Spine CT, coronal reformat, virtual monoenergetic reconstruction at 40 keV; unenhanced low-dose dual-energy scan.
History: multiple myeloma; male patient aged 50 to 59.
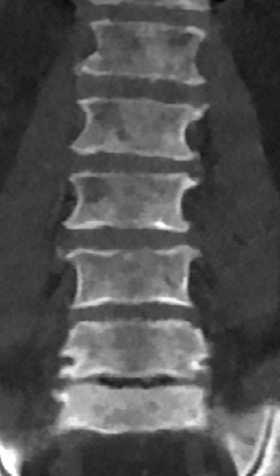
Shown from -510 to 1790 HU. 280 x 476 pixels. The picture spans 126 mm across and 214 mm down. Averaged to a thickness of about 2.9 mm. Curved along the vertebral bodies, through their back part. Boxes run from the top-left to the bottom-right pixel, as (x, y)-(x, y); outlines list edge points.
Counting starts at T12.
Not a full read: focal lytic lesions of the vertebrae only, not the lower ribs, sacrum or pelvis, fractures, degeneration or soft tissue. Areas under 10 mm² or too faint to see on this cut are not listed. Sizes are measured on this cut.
Levels shown: T12 to L5.
Spine lesions on this image:
11 x 5 mm focal lytic lesion, at (169, 33)-(193, 46). 5 x 2 mm focal lytic lesion, at (118, 129)-(123, 139). 13 x 12 mm focal lytic lesion, at (82, 177)-(108, 203).
Summary: three focal lytic lesions. The largest measures 13 x 12 mm.